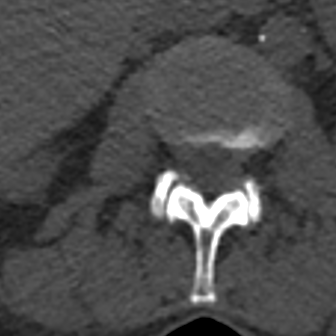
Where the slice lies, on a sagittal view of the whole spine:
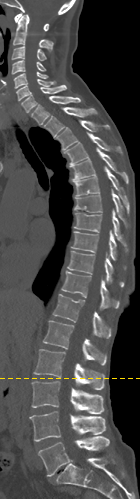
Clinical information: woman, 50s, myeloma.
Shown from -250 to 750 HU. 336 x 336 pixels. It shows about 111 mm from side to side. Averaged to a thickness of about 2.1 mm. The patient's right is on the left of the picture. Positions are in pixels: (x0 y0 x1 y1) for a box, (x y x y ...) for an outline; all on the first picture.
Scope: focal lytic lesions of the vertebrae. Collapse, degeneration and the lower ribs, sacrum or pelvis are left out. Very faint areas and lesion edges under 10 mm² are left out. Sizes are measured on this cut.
First image: axial CT of the spine, zoomed in, standard (polyenergetic) image; low-dose technique without contrast.
Levels in the slice: L2 and L3.
Vertebra: (167 136 251 303).
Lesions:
No focal lytic lesion is marked on this image.